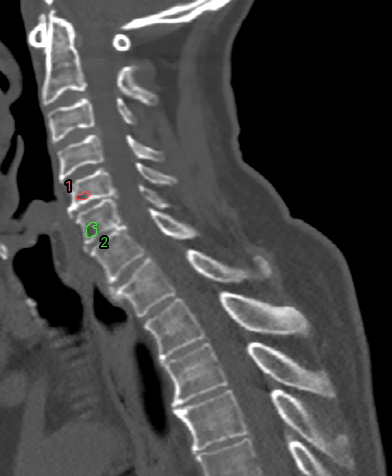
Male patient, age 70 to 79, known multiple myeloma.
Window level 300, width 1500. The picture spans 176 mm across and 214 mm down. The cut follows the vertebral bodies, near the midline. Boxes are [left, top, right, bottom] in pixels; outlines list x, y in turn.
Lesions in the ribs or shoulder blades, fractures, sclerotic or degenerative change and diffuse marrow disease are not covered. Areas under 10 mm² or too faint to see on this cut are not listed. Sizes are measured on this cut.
Sagittal CT reformat of the spine, conventional reconstruction; non-contrast, dual-layer spectral CT.
Levels shown: C1 to T5.
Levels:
C1: [29, 14, 130, 49]
C2: [42, 13, 156, 104]
C3: [46, 98, 134, 142]
C4: [57, 134, 162, 179]
C5: [68, 163, 175, 216]
C6: [76, 185, 167, 248]
C7: [90, 209, 194, 282]
T1: [113, 250, 271, 316]
T2: [144, 292, 308, 360]
T3: [163, 342, 334, 405]
T4: [174, 389, 351, 466]
T5: [196, 436, 327, 475]
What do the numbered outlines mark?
1. 5 by 3 mm focal lytic lesion, at [77, 192, 87, 198].
2. 7 by 4 mm focal lytic lesion, at [87, 223, 95, 236].